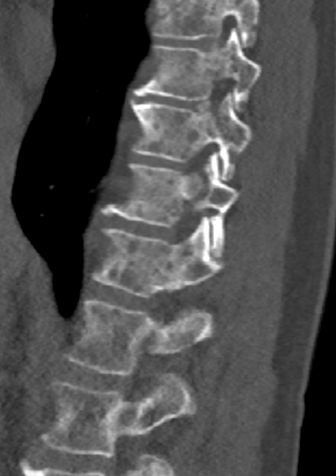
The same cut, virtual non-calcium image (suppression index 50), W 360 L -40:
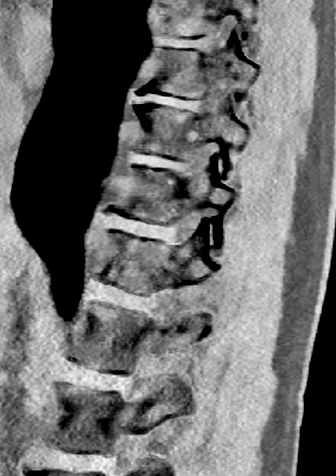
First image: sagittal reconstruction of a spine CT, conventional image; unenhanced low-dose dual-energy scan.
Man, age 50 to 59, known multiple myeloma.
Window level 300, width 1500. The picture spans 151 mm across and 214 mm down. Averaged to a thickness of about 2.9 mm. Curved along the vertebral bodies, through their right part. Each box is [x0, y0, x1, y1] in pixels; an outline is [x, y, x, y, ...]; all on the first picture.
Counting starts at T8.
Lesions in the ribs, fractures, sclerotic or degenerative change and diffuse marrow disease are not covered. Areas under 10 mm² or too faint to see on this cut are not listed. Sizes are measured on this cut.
The image shows T8 to L3.
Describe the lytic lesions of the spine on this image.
15 mm focal osteolytic lesion, outline [196, 6, 199, 6, 203, 11, 201, 16, 204, 21, 201, 28, 202, 31, 193, 31, 188, 35, 184, 35, 181, 32, 181, 27, 175, 27, 175, 24, 181, 26, 186, 17, 194, 14]; attenuation near 90 HU. 4 mm focal osteolytic lesion, at [150, 145, 158, 150]. 6 mm focal osteolytic lesion, at [175, 113, 184, 123]. 5 mm focal osteolytic lesion, at [188, 131, 197, 140]. 12 mm focal osteolytic lesion, at [120, 270, 141, 291]; attenuation near 70 HU. Focal osteolytic lesion, 5 mm, at [128, 241, 135, 251]. Focal osteolytic lesion, 14 mm, outline [90, 395, 97, 397, 100, 401, 92, 408, 93, 417, 96, 422, 79, 422, 76, 417, 84, 408, 86, 397]; attenuation near 30 HU. 6 mm focal osteolytic lesion, at [149, 410, 156, 421].
Total: eight focal osteolytic lesions.